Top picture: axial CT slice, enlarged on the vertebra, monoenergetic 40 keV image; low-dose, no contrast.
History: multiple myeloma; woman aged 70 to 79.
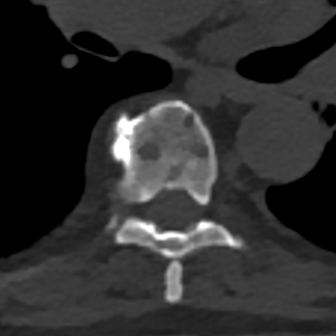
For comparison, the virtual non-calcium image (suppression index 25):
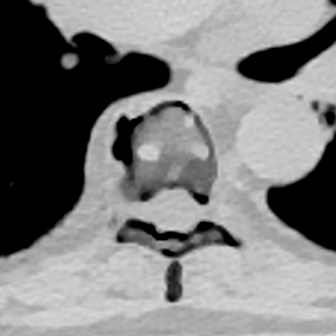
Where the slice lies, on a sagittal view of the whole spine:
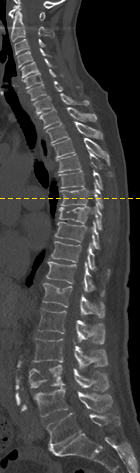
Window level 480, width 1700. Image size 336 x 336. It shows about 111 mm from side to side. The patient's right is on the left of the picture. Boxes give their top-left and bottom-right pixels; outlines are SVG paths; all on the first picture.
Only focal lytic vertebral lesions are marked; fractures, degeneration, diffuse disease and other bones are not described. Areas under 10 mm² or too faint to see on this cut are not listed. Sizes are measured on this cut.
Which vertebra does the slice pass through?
The slice cuts parts of T6 and T7.
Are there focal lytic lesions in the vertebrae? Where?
- 7 by 6 mm focal lytic lesion, at x1=138 y1=141 x2=159 y2=159.
- 8 by 4 mm focal lytic lesion, at x1=165 y1=164 x2=181 y2=181.
- 6 by 4 mm focal lytic lesion, at x1=191 y1=143 x2=208 y2=156.